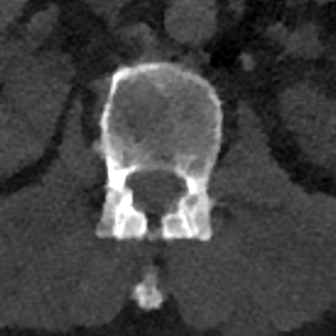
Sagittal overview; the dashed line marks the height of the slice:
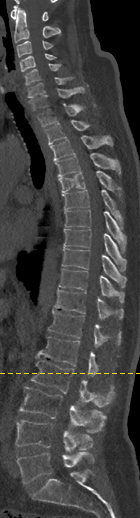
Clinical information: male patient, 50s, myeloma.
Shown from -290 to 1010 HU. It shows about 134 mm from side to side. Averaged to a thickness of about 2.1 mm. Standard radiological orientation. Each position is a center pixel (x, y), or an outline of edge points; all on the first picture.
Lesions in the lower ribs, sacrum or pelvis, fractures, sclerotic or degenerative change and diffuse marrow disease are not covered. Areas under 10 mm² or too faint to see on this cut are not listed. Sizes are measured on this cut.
First image: axial CT slice, enlarged on the vertebra, 40 keV virtual monoenergetic image; unenhanced low-dose dual-energy scan.
The slice cuts parts of L1 and L2.
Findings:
- 0.6 x 0.4 cm osteolytic lesion, at center (195, 163).